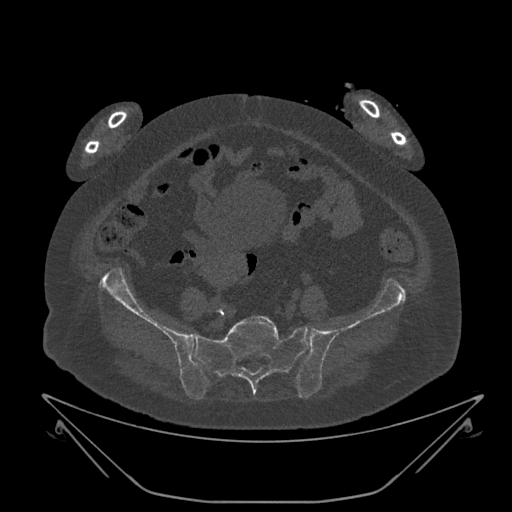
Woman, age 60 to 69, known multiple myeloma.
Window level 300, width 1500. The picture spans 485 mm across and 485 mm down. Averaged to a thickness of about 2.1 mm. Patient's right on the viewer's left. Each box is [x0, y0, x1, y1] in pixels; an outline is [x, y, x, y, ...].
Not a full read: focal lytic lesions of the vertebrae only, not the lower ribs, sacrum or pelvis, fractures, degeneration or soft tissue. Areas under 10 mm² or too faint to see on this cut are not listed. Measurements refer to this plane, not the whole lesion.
Transverse CT image of the body, standard (polyenergetic) image; low-dose, no contrast.
The slice lies in the lumbar spine.
Vertebra: [238, 314, 274, 330].
Lesions:
No lytic lesion was outlined on this cut.